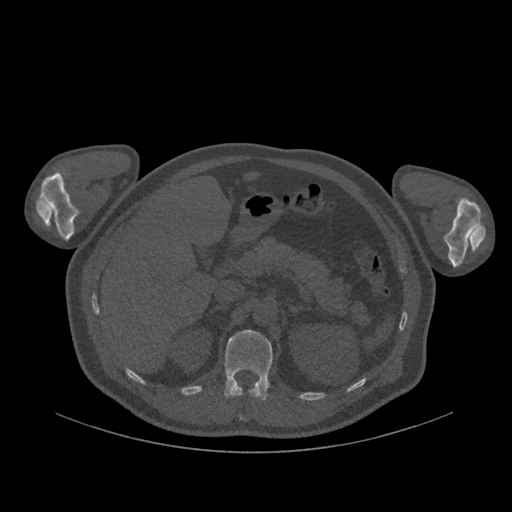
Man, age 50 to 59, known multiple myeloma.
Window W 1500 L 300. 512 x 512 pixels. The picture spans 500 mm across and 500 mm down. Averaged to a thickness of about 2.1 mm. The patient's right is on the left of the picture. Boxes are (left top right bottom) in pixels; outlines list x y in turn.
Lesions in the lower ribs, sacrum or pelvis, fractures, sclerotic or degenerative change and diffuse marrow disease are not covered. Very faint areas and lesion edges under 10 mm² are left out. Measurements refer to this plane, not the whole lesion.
CT, axial slice, full field of view, conventional reconstruction; unenhanced low-dose dual-energy scan.
Region: thoracic and lumbar spine.
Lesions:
No lytic lesion is recorded on this cut.